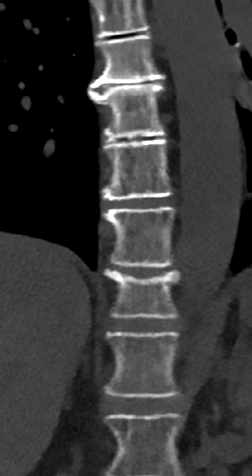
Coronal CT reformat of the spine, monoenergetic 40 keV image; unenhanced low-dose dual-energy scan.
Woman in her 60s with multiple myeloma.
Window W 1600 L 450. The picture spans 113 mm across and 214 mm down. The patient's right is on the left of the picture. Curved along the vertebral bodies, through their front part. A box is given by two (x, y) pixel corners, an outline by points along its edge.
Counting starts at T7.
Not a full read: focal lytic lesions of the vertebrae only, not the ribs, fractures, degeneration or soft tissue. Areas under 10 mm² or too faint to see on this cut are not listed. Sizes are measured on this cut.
Vertebrae in view: T7 to L2.
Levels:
T7: (92, 0)-(147, 35)
T8: (93, 37)-(160, 84)
T9: (91, 85)-(163, 138)
T10: (104, 140)-(171, 199)
T11: (105, 207)-(174, 265)
T12: (106, 270)-(179, 318)
L1: (105, 333)-(177, 396)
L2: (105, 414)-(181, 475)
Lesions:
Partly shown lytic lesion, at (107, 0)-(113, 13). Lytic lesion, 12 mm, at (125, 154)-(133, 179). Lytic lesion, 4 mm, at (127, 229)-(135, 237). 4 mm lytic lesion, at (121, 421)-(126, 430).
Total: four lytic lesions.